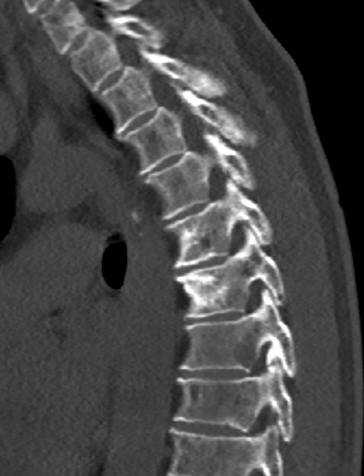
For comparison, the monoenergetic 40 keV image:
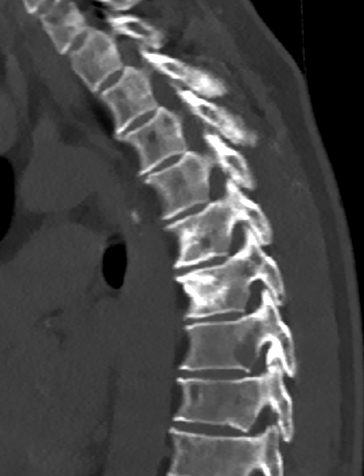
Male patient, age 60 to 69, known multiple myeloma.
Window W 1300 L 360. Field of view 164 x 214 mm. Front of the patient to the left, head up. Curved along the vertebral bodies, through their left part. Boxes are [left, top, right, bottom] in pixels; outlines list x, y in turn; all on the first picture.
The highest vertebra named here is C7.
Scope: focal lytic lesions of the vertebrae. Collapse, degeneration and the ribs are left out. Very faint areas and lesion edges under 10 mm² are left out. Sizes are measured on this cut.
First image: sagittal CT reformat of the spine, conventional reconstruction; low-dose technique without contrast.
Levels shown: C7 to T10.
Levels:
C7: [23, 0, 44, 13]; T1: [40, 0, 137, 53]; T2: [70, 16, 163, 91]; T3: [101, 50, 222, 134]; T4: [124, 91, 255, 173]; T5: [145, 135, 254, 218]; T6: [168, 181, 271, 267]; T7: [175, 230, 284, 317]; T8: [181, 291, 295, 376]; T9: [173, 354, 293, 440]; T10: [168, 425, 282, 475]
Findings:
[{"label": "lytic lesion", "size": "0.5 x 0.4 cm", "location": "[201, 238, 209, 247]"},
{"label": "lytic lesion", "size": "1.4 x 0.9 cm", "location": "outline [247, 336, 250, 336, 254, 343, 254, 358, 250, 361, 249, 365, 244, 365, 235, 358, 234, 352, 238, 344, 245, 343]"},
{"label": "lytic lesion", "size": "0.7 x 0.3 cm", "location": "[192, 385, 198, 399]"}]